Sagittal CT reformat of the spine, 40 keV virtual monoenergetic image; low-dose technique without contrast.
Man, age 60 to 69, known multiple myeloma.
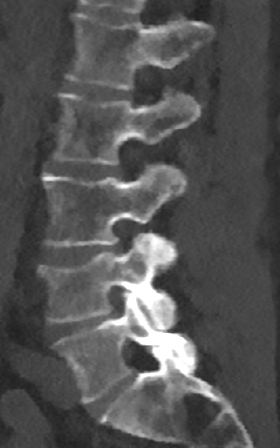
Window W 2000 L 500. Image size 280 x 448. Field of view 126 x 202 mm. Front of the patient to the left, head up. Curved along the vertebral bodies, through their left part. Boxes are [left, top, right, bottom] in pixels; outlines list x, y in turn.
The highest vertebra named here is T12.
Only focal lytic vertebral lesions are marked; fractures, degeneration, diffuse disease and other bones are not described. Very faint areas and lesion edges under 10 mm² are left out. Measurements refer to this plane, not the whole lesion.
The image shows T12 to L5.
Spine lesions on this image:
[{"label": "osteolytic lesion", "size": "20 mm", "location": "outline [77, 119, 82, 119, 81, 121, 86, 125, 88, 125, 90, 121, 117, 125, 105, 125, 101, 127, 101, 130, 98, 133, 105, 135, 107, 141, 97, 148, 97, 155, 95, 157, 91, 156, 85, 143, 86, 140, 81, 135, 73, 135, 74, 133, 79, 133, 86, 137, 90, 135, 86, 128, 76, 128]"},
{"label": "osteolytic lesion", "size": "27 mm", "location": "outline [89, 192, 103, 193, 109, 199, 108, 203, 124, 209, 119, 212, 113, 212, 109, 216, 104, 215, 100, 211, 92, 219, 95, 223, 94, 227, 89, 228, 83, 226, 80, 222, 84, 221, 87, 218, 86, 216, 82, 216, 79, 212, 65, 212, 70, 208, 79, 211, 80, 208, 77, 203, 79, 194]"}]